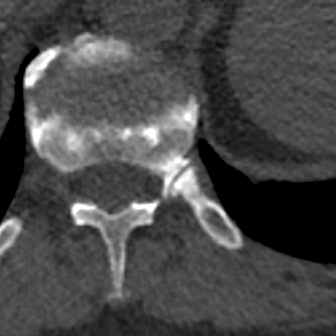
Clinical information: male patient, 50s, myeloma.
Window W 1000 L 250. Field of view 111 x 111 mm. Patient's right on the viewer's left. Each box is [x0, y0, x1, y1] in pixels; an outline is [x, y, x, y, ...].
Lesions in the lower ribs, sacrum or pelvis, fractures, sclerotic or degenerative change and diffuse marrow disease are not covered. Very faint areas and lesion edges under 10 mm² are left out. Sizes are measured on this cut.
Spine CT, axial close-up, standard (polyenergetic) image; low-dose, no contrast.
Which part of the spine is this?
Thoracic and lumbar spine.
Vertebra: [26, 102, 198, 296].
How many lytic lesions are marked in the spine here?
No lytic lesion is recorded on this cut.